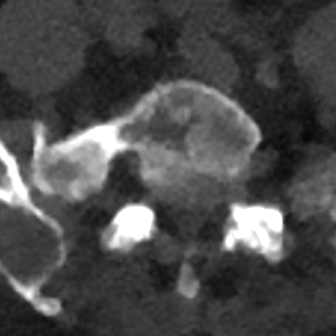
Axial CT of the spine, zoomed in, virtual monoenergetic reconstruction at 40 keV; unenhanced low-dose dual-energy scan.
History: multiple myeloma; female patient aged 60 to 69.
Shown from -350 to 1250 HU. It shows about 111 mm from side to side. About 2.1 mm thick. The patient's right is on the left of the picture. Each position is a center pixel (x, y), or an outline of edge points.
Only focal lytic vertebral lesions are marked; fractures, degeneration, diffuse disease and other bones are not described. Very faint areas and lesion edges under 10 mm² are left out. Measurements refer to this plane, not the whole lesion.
Lumbar spine.
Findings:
[{"label": "focal osteolytic lesion", "size": "23 by 12 mm", "location": "outline (156, 109) (166, 110) (174, 123) (186, 124) (189, 127) (184, 133) (182, 149) (177, 149) (170, 140) (159, 143) (146, 134) (138, 140) (134, 139) (130, 132) (126, 132) (124, 136) (121, 135) (120, 130) (126, 124) (146, 122)"},
{"label": "focal osteolytic lesion", "size": "13 by 5 mm", "location": "outline (215, 118) (225, 125) (227, 132) (238, 132) (245, 142) (239, 146) (230, 143) (226, 136) (215, 128)"}]